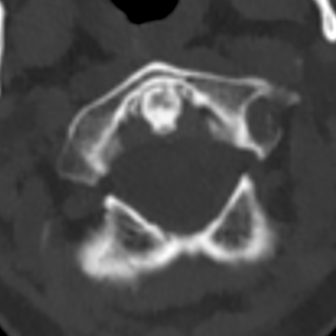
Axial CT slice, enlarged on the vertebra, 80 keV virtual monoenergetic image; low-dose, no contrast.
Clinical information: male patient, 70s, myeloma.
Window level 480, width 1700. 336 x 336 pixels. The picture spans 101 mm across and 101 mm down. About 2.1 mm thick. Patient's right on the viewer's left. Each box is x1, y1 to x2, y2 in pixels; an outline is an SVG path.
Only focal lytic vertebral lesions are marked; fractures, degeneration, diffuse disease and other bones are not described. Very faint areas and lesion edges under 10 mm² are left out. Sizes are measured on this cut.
The slice cuts parts of C1 and C2.
Findings:
No lytic lesion was outlined on this cut.